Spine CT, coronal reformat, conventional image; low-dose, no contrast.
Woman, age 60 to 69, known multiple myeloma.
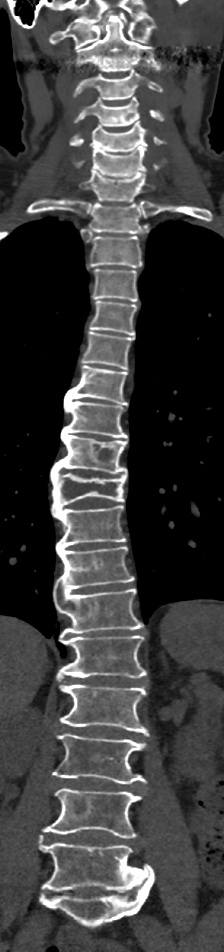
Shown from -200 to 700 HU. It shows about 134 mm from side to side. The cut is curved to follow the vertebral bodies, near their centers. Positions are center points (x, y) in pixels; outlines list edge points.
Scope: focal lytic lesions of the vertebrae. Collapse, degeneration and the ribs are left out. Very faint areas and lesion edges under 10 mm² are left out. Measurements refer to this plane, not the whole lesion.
Levels shown: C1 to L5.
Recorded lesions:
11 x 8 mm osteolytic lesion, at center (104, 454); about 40 HU inside.
34 x 12 mm osteolytic lesion, at center (88, 488); about 30 HU inside.
11 x 5 mm osteolytic lesion, in 3 parts (size of the first), center (68, 605), center (59, 591) and center (84, 609).
8 x 7 mm osteolytic lesion, at center (79, 807).